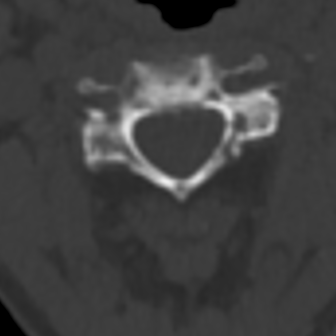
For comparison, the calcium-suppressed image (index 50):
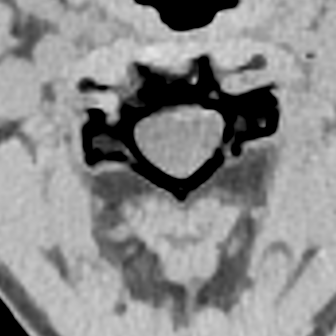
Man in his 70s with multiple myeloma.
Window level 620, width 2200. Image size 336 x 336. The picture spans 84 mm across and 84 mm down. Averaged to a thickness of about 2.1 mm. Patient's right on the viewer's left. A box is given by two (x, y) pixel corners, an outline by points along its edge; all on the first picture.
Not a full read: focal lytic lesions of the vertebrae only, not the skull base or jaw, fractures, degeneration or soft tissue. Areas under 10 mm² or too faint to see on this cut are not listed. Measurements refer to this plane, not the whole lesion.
First image: spine CT, axial close-up, conventional reconstruction; low-dose technique without contrast.
Region: cervical spine.
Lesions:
No lytic lesion is recorded on this cut.